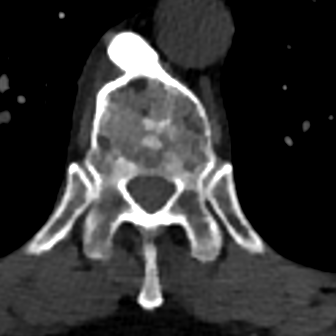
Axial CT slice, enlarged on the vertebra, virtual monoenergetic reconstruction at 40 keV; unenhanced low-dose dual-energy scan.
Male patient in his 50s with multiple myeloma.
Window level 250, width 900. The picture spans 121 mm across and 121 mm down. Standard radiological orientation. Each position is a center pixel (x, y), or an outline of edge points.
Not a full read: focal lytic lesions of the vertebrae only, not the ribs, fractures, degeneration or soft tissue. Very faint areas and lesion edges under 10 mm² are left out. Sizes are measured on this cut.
Region: thoracic spine.
The slice cuts parts of T10 and T11.
Findings:
Focal lytic lesion, 6 by 4 mm, at center (103, 143). Focal lytic lesion, 11 by 4 mm, at center (133, 85). 9 by 4 mm focal lytic lesion, at center (192, 125). 6 by 4 mm focal lytic lesion, at center (192, 165).
Summary: four focal lytic lesions. Largest: 11 by 4 mm.